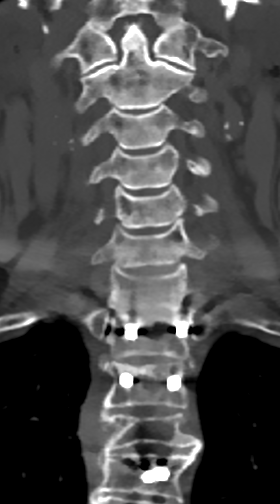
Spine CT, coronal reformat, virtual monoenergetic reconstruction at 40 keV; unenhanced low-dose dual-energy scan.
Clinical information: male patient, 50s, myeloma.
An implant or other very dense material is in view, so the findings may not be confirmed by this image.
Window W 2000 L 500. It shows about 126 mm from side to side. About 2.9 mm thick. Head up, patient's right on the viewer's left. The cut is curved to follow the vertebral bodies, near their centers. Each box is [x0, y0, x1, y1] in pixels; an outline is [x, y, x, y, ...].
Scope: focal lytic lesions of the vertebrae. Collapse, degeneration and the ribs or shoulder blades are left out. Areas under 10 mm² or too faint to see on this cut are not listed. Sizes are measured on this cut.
Levels shown: C1 to T5.
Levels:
C1: [55, 20, 227, 72]; C2: [76, 24, 206, 111]; C3: [81, 105, 203, 149]; C4: [89, 145, 210, 189]; C5: [94, 185, 216, 228]; C6: [92, 219, 205, 267]; C7: [109, 264, 190, 314]; T1: [107, 314, 190, 358]; T2: [105, 363, 186, 408]; T3: [103, 414, 197, 449]; T4: [98, 451, 193, 499]; T5: [94, 497, 150, 503]
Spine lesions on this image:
7 mm focal osteolytic lesion, in 2 parts (size of the first), [107, 75, 121, 85] and [129, 54, 138, 64]. Focal osteolytic lesion, 8 mm, at [165, 231, 182, 242]. Focal osteolytic lesion, 10 mm, at [115, 272, 132, 288]. 19 mm focal osteolytic lesion, at [133, 422, 173, 440].
Total: four focal osteolytic lesions. The largest measures 19 mm.